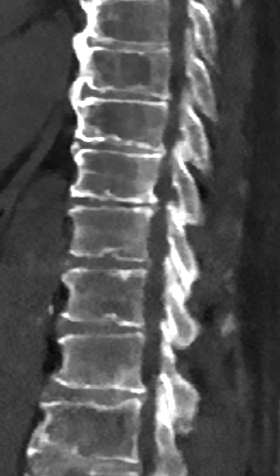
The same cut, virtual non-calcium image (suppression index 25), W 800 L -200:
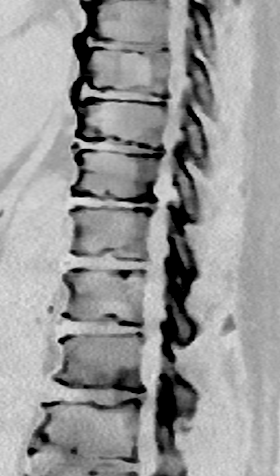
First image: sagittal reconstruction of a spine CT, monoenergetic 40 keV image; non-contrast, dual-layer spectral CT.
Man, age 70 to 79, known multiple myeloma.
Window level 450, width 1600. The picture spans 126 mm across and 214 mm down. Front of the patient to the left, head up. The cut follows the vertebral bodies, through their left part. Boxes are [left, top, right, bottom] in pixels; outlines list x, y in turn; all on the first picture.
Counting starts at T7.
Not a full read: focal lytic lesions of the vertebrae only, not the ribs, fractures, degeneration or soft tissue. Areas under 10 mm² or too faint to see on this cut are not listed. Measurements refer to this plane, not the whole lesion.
Vertebrae in view: T7 to L3.
Lesions:
Focal lytic lesion, 1.5 x 1.2 cm, in 2 parts (size of the first), [123, 57, 150, 84] and [93, 53, 113, 70].
Summary: one focal lytic lesion.